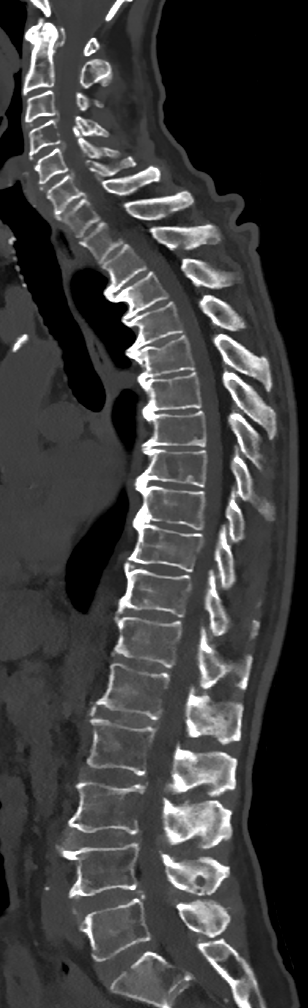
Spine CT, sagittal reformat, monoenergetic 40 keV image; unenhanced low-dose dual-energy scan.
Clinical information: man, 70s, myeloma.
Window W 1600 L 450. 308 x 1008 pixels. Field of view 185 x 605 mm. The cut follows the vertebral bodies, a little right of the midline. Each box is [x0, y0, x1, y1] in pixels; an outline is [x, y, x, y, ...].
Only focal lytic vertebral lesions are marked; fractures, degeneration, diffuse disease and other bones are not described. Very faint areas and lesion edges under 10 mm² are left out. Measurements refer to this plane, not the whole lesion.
Vertebrae in view: C1 to L5.
Recorded lesions:
Lytic lesion, 15 x 8 mm, at [35, 58, 48, 81]. Lytic lesion, 11 x 9 mm, at [41, 125, 57, 141]. 6 x 4 mm lytic lesion, at [51, 157, 59, 164]. Lytic lesion, 7 x 5 mm, at [62, 184, 72, 192]. Lytic lesion, 10 x 8 mm, at [77, 206, 92, 220]. Lytic lesion, 12 x 7 mm, at [165, 457, 178, 476]. 9 x 8 mm lytic lesion, in 2 parts (size of the first), [145, 529, 158, 543] and [143, 548, 153, 556]. Lytic lesion, 9 x 7 mm, at [123, 626, 136, 638]. Lytic lesion, 18 x 9 mm, at [124, 792, 139, 820]. Lytic lesion, 6 x 5 mm, at [197, 876, 204, 885].
In all, ten lytic lesions on this image. Largest: 18 x 9 mm.